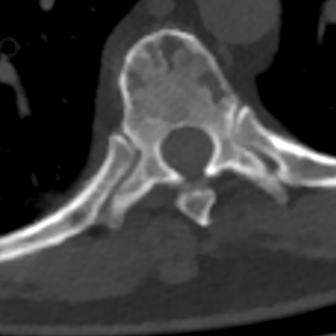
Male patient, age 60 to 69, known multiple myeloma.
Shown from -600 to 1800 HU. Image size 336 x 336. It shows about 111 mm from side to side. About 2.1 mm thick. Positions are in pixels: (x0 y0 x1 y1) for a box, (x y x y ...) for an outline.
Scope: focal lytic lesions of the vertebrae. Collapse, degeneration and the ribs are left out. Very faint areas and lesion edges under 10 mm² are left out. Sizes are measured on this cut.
Axial CT of the spine, zoomed in, virtual monoenergetic reconstruction at 40 keV; low-dose, no contrast.
The slice lies in the thoracic spine.
Spine lesions on this image:
Osteolytic lesion, 6 x 4 mm, at (130 72 143 88). 12 x 7 mm osteolytic lesion, outline (165 35 182 43 170 58 173 69 169 72 168 63 160 49). Osteolytic lesion, 11 x 6 mm, outline (204 72 216 77 218 87 226 90 226 96 217 102 213 101 212 92 205 85 198 83 198 78).
Summary: three osteolytic lesions.